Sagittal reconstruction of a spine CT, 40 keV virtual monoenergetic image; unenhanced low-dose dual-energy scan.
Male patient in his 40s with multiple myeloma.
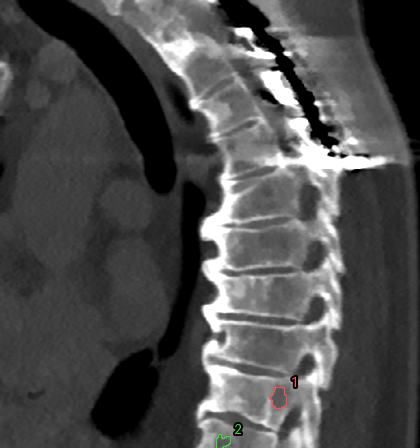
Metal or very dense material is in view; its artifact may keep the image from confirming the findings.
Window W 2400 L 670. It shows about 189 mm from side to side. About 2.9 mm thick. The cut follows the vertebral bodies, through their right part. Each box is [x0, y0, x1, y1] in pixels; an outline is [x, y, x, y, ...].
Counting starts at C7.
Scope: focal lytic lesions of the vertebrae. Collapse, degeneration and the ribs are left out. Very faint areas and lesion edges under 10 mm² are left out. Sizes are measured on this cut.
The image shows C7 to T11.
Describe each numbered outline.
1. 9 x 7 mm lytic lesion, at [271, 388, 285, 407].
2. Partly shown lytic lesion, at [217, 435, 229, 447].